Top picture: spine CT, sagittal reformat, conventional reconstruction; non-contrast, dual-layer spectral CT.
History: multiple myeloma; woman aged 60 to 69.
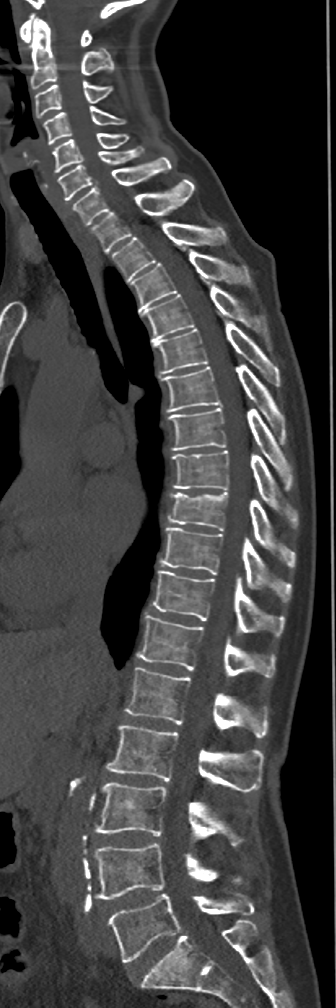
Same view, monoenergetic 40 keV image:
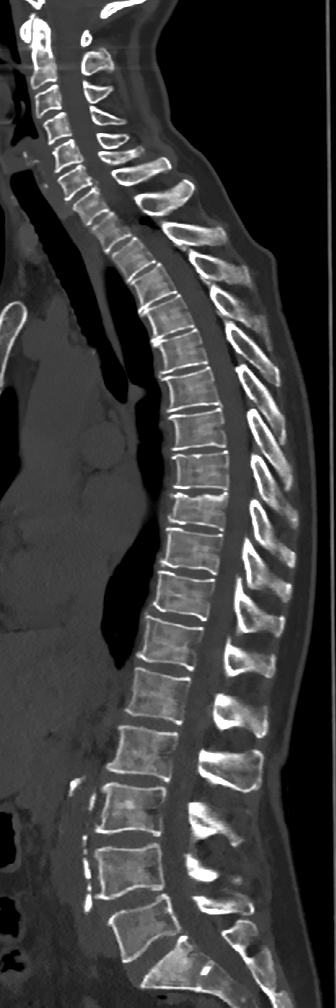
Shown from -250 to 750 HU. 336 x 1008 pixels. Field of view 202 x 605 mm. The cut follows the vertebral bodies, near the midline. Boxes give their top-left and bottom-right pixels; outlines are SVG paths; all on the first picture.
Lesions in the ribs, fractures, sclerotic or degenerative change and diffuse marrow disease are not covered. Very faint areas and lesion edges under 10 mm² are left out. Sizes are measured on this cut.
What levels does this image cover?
Levels shown: C1 to L5.
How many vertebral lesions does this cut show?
Seven lytic lesions.
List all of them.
- Lytic lesion, 8 x 4 mm, at x1=143 y1=291 x2=150 y2=302.
- Lytic lesion, 9 x 6 mm, at x1=204 y1=263 x2=216 y2=273.
- Lytic lesion, 7 x 3 mm, at x1=157 y1=322 x2=162 y2=332.
- Lytic lesion, 6 x 3 mm, at x1=213 y1=539 x2=219 y2=548.
- Lytic lesion, 5 x 3 mm, at x1=160 y1=598 x2=164 y2=605.
- Lytic lesion, 7 x 5 mm, at x1=184 y1=580 x2=192 y2=589.
- Lytic lesion, 18 x 10 mm, at x1=153 y1=900 x2=173 y2=927.